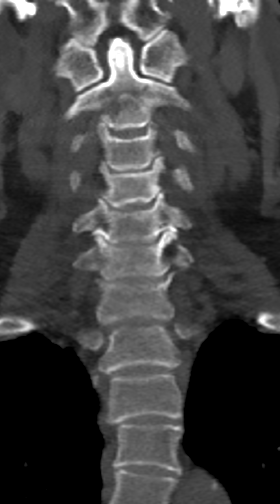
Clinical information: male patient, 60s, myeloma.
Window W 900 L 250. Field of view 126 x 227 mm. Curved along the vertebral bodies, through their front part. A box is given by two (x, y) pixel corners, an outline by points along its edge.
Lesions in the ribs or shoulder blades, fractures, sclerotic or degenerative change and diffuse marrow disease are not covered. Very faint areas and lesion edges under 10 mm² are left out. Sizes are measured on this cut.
Coronal reconstruction of a spine CT, 80 keV virtual monoenergetic image; unenhanced low-dose dual-energy scan.
Levels shown: C1 to T4.
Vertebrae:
C1: (55, 30)-(187, 89)
C2: (66, 38)-(188, 129)
C3: (73, 124)-(191, 170)
C4: (70, 158)-(191, 206)
C5: (72, 195)-(191, 244)
C6: (75, 230)-(193, 280)
C7: (96, 277)-(173, 323)
T1: (99, 325)-(180, 372)
T2: (107, 374)-(182, 421)
T3: (114, 424)-(181, 472)
T4: (109, 470)-(175, 503)
Findings:
12 by 8 mm lytic lesion, at (100, 90)-(119, 115).
Summary: one lytic lesion.